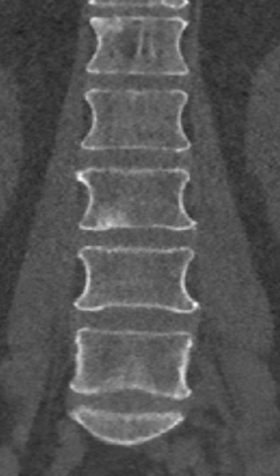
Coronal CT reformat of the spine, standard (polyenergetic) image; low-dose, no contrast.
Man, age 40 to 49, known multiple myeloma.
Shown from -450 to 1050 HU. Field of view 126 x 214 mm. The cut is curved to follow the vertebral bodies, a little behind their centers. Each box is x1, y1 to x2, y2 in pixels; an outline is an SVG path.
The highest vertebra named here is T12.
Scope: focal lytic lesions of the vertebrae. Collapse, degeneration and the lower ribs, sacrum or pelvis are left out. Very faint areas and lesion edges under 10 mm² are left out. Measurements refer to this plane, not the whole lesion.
Levels shown: T12 to L5.
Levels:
T12: x1=88 y1=0 x2=189 y2=8
L1: x1=86 y1=17 x2=189 y2=74
L2: x1=81 y1=88 x2=189 y2=151
L3: x1=75 y1=168 x2=195 y2=230
L4: x1=75 y1=246 x2=199 y2=312
L5: x1=71 y1=327 x2=191 y2=398
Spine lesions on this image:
| Label | Size on this cut | Position |
|---|---|---|
| focal lytic lesion | 1.4 x 1.0 cm | x1=115 y1=29 x2=137 y2=59 |